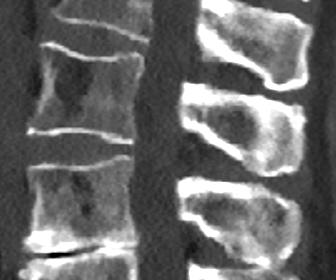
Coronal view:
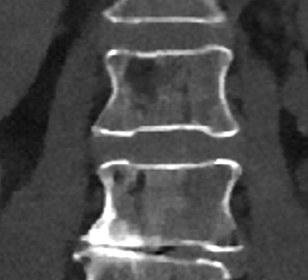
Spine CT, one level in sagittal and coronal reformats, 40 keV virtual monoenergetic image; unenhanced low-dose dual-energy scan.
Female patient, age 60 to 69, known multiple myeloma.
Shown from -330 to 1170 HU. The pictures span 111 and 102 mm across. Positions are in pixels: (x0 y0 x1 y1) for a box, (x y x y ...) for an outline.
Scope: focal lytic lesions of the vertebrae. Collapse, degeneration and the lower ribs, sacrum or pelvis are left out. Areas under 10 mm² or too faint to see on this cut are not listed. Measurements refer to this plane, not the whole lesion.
Lumbar spine.
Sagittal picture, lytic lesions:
Lytic lesion, 22 mm, outline (57 54 85 62 91 73 91 81 86 92 78 100 81 109 72 113 68 118 64 116 66 110 64 101 57 93 60 71 54 64). Lytic lesion, 10 mm, outline (236 111 240 111 244 118 246 139 243 141 235 141 228 135 230 129 228 119). 9 mm lytic lesion, outline (73 173 84 175 92 191 89 196 74 193 73 182 69 178). Lytic lesion, 5 mm, at (82 202 91 217).
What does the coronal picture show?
Lytic lesion, 16 mm, outline (131 59 150 60 160 68 163 74 163 84 154 102 150 103 145 96 138 95 127 83 126 68). Lytic lesion, 4 mm, at (114 170 122 181). 9 mm lytic lesion, at (129 172 145 198).
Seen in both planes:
Sagittal (54 54 91 118) matches coronal (126 59 163 103); AP 12 mm, transverse 12 mm, craniocaudal 21 mm.
The lesion at (69 173 92 196) (sagittal) is the one at (129 172 145 198) (coronal): 8 mm front to back, 5 mm side to side, 9 mm tall.